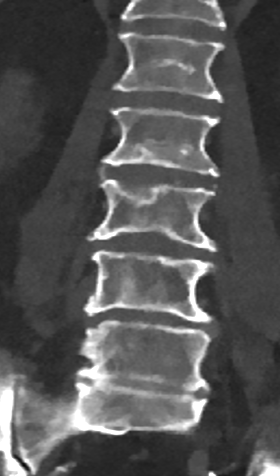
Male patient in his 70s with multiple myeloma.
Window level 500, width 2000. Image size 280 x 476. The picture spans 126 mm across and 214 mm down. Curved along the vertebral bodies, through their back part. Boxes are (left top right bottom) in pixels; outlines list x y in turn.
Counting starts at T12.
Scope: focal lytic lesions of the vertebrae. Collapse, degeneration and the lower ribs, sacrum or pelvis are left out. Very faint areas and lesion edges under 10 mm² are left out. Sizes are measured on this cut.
Spine CT, coronal reformat, monoenergetic 40 keV image; low-dose, no contrast.
The image shows T12 to L5.
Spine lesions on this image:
14 by 8 mm lytic lesion, at (110 200 128 227). Lytic lesion, 16 by 10 mm, at (163 268 188 301).
Summary: two lytic lesions. Largest: 16 by 10 mm.